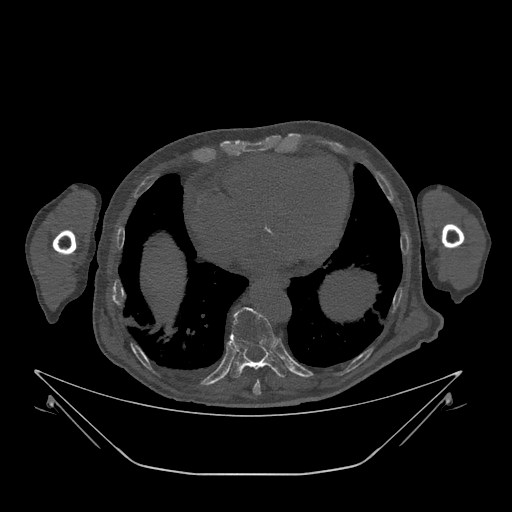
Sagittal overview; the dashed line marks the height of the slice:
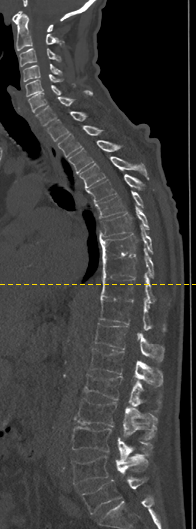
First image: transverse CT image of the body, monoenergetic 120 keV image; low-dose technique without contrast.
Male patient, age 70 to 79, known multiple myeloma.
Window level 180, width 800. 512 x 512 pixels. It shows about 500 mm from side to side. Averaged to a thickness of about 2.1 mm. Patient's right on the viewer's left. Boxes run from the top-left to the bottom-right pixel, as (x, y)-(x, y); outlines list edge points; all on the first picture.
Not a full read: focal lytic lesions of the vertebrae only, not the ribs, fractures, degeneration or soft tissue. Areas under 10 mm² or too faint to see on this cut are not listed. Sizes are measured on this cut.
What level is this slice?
Levels in the slice: T9 and T10.
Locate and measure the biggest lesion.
2.9 x 2.1 cm focal osteolytic lesion, outline (244, 310) (250, 311) (255, 316) (253, 320) (254, 322) (252, 323) (253, 325) (254, 324) (255, 328) (251, 327) (250, 331) (252, 334) (253, 332) (254, 335) (256, 333) (254, 337) (251, 334) (249, 336) (247, 334) (245, 339) (241, 337) (241, 333) (237, 331) (235, 326) (239, 322) (237, 318) (238, 314).
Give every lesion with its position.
2.9 x 2.1 cm focal osteolytic lesion, outline (244, 310) (250, 311) (255, 316) (253, 320) (254, 322) (252, 323) (253, 325) (254, 324) (255, 328) (251, 327) (250, 331) (252, 334) (253, 332) (254, 335) (256, 333) (254, 337) (251, 334) (249, 336) (247, 334) (245, 339) (241, 337) (241, 333) (237, 331) (235, 326) (239, 322) (237, 318) (238, 314).
1.4 x 0.8 cm focal osteolytic lesion, at (259, 318)-(266, 330).